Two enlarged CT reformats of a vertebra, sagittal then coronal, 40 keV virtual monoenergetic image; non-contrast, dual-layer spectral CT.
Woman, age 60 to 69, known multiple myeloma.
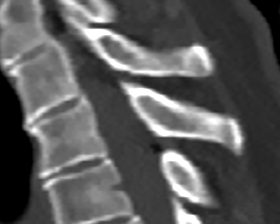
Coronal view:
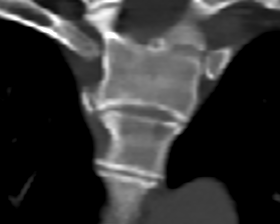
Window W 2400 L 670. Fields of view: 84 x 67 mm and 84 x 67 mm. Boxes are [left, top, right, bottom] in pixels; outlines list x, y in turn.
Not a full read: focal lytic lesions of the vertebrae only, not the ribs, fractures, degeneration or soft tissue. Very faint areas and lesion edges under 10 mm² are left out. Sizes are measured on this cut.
Thoracic spine.
The pictures are centered on T3. Neighbors in view: T1, T2, T4 and T5.
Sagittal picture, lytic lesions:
No lytic lesion was outlined on this cut.
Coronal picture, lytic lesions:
No focal lytic lesion is marked on this image.